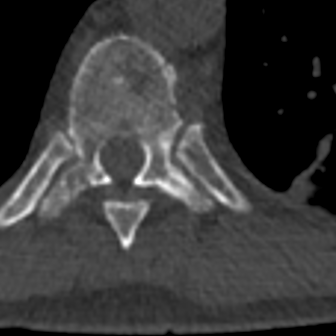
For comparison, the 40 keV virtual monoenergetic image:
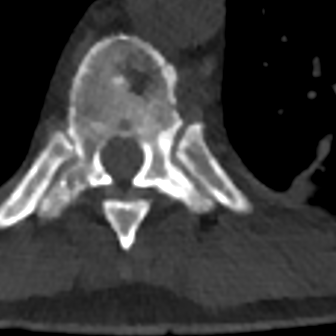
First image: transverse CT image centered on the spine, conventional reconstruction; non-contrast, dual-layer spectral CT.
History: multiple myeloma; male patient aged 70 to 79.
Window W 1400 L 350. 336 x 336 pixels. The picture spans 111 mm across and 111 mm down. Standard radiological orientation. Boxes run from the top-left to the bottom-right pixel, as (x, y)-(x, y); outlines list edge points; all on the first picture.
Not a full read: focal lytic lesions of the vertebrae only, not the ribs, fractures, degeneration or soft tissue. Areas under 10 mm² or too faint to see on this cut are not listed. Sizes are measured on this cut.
Thoracic spine.
The vertebra's cross-section is at (40, 34)-(211, 219).
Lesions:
No lytic lesion was outlined on this cut.